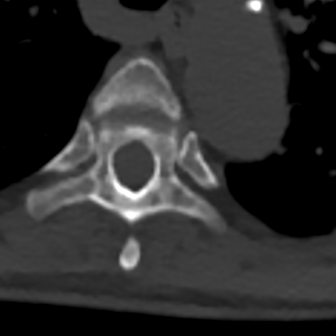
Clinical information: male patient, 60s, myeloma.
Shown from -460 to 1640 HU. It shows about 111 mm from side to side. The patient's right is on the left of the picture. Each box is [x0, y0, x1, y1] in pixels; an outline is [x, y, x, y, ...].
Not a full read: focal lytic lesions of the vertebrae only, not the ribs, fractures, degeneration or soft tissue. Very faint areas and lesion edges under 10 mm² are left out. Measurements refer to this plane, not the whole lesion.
Axial CT slice, enlarged on the vertebra, monoenergetic 40 keV image; low-dose, no contrast.
Thoracic spine.
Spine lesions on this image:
No lytic lesion was outlined on this cut.